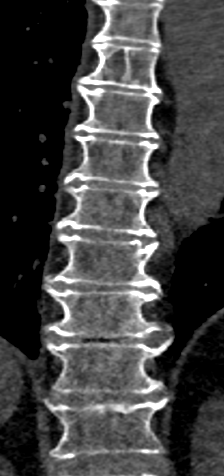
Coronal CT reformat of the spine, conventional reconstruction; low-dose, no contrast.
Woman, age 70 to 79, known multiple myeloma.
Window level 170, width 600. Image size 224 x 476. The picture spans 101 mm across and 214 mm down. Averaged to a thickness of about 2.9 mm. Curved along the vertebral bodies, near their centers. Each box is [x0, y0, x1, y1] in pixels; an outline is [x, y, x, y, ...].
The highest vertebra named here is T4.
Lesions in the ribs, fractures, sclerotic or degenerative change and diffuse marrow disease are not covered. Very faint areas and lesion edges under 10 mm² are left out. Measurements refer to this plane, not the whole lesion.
The image shows T4 to T12.
Spine lesions on this image:
Lytic lesion, 4 x 2 mm, at [146, 18, 151, 27].
Lytic lesion, 16 x 9 mm, seen as 2 separate areas, of which the first was measured, [103, 50, 125, 81] and [131, 58, 143, 78]; about 40 HU inside.
Lytic lesion, 8 x 6 mm, at [88, 144, 102, 161].
Lytic lesion, 6 x 4 mm, at [124, 197, 133, 209].
Lytic lesion, 14 x 9 mm, at [75, 247, 106, 266]; about 40 HU inside.